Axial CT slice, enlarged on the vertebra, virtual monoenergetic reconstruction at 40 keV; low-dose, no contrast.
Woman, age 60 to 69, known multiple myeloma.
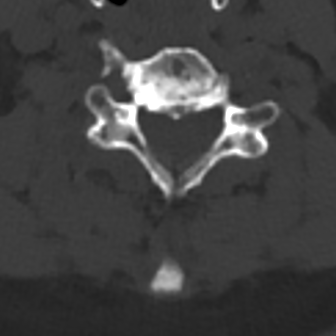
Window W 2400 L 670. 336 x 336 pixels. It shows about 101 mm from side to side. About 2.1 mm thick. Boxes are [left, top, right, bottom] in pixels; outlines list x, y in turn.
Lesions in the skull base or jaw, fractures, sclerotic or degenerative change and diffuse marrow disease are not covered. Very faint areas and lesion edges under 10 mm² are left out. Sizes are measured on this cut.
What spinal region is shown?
Cervical spine.
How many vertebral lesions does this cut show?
One focal osteolytic lesion.
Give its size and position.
5 by 3 mm focal osteolytic lesion, at [174, 59, 183, 74].